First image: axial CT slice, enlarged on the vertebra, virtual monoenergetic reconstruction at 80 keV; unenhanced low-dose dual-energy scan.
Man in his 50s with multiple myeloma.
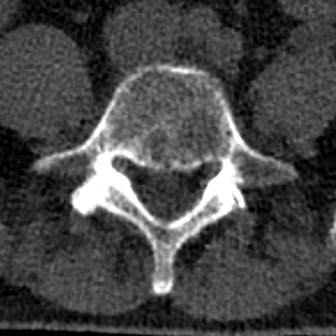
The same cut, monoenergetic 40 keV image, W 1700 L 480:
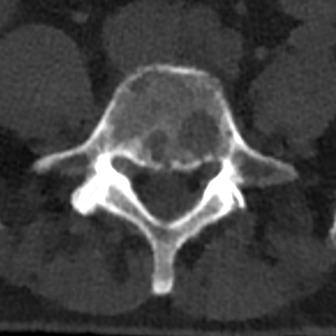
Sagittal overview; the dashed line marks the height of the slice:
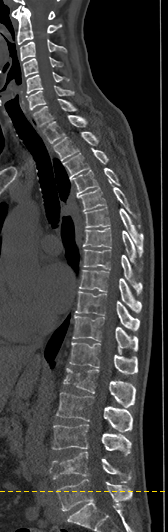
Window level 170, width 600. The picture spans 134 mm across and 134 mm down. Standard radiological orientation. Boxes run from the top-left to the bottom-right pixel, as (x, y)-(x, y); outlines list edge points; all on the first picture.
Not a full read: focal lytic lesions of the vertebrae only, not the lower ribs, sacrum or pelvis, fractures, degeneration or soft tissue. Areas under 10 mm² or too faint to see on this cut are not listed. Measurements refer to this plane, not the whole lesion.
The slice passes through L5.
The vertebra's cross-section is at (36, 64)-(296, 292).
Findings:
[{"label": "lytic lesion", "size": "11 mm", "location": "(61, 155)-(87, 165)"},
{"label": "lytic lesion", "size": "8 mm", "location": "(130, 77)-(146, 93)"},
{"label": "lytic lesion", "size": "13 mm", "location": "(144, 129)-(166, 160)"},
{"label": "lytic lesion", "size": "20 mm", "location": "(179, 109)-(219, 159)"}]